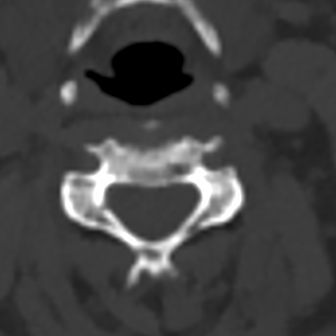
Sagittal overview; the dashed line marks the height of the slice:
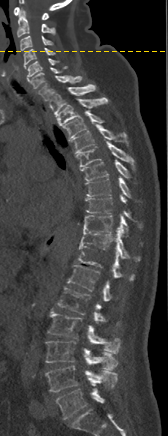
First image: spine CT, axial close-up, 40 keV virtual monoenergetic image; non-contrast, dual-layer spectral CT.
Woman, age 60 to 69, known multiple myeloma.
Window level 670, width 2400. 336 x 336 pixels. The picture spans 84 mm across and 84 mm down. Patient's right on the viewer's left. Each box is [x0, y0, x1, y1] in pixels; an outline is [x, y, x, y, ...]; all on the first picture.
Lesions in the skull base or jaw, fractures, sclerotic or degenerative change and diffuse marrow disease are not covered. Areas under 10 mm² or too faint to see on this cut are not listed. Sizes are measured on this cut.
Level: C4.
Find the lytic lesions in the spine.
No lytic lesion was outlined on this cut.